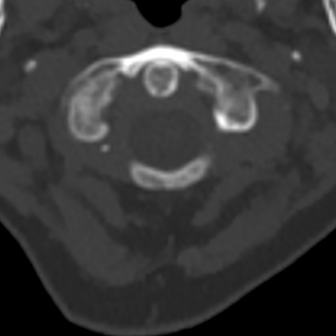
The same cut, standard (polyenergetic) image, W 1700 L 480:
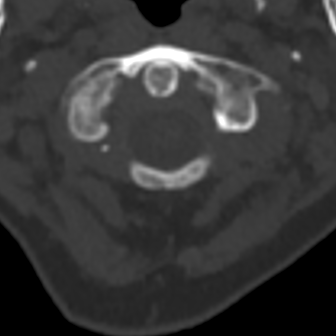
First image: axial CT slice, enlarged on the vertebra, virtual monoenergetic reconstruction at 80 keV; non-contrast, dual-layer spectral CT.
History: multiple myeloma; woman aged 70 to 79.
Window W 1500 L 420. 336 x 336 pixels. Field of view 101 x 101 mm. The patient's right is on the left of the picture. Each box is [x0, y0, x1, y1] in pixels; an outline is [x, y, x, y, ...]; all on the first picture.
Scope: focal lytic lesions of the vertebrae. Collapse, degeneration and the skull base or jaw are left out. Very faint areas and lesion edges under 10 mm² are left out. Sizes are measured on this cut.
The slice cuts parts of C1 and C2.
The vertebra's cross-section is at [65, 45, 277, 189].
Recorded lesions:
No lytic lesion is recorded on this cut.